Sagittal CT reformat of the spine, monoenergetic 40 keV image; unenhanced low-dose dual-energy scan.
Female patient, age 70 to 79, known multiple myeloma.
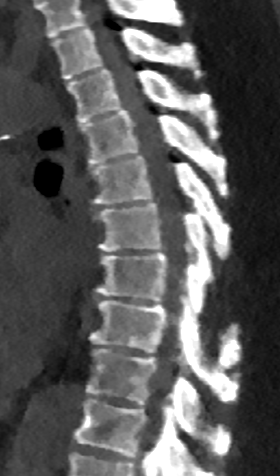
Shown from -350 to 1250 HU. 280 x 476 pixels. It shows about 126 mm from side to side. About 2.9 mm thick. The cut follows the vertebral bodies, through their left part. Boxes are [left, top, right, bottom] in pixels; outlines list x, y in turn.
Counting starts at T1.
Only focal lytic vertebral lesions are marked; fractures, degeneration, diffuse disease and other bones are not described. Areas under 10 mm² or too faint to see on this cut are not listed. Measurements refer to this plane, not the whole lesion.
Vertebrae in view: T1 to T11.
Levels:
T1: [36, 0, 182, 37]; T2: [53, 28, 195, 78]; T3: [66, 69, 217, 139]; T4: [82, 111, 228, 195]; T5: [92, 156, 228, 257]; T6: [97, 204, 211, 279]; T7: [98, 254, 239, 362]; T8: [90, 300, 239, 401]; T9: [86, 349, 230, 455]; T10: [75, 400, 213, 475]; T11: [71, 455, 156, 475]
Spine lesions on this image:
11 x 8 mm osteolytic lesion, at [91, 131, 112, 149]. 9 x 6 mm osteolytic lesion, at [114, 262, 126, 282]. 14 x 8 mm osteolytic lesion, at [94, 418, 119, 440].
Total: three osteolytic lesions. The largest measures 14 x 8 mm.